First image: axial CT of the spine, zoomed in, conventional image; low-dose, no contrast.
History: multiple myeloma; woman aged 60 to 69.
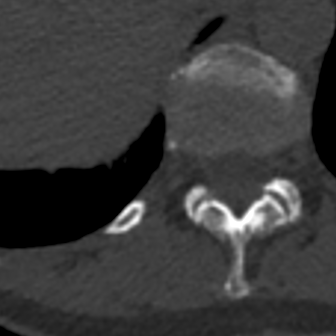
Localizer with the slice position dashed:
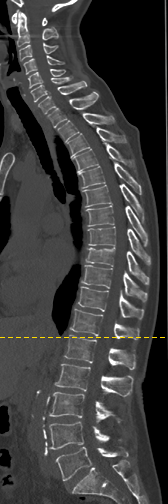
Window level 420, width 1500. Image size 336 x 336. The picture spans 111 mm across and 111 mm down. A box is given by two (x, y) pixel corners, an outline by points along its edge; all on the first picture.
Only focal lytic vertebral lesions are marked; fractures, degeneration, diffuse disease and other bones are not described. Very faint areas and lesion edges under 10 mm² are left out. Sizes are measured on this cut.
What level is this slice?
Levels in the slice: T12 and L1.
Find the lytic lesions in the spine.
No lytic lesion is recorded on this cut.